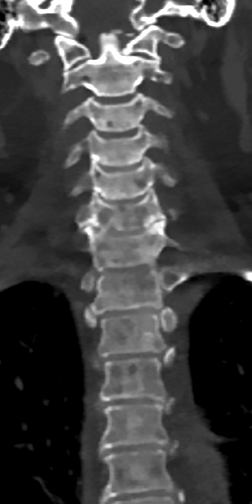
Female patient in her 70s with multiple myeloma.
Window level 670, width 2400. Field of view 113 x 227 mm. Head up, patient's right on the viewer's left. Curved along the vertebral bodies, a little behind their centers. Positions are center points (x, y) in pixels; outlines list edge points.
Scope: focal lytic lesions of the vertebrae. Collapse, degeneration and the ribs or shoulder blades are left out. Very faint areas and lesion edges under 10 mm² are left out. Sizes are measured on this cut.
Coronal CT reformat of the spine, 40 keV virtual monoenergetic image; low-dose, no contrast.
Levels shown: C1 to T6.
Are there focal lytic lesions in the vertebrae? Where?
Lytic lesion, 5 x 4 mm, at center (140, 183).
Lytic lesion, 7 x 5 mm, at center (105, 215).
Lytic lesion, 7 x 5 mm, seen as 2 separate areas, of which the first was measured, center (117, 372) and center (132, 371).
Lytic lesion, 7 x 4 mm, at center (119, 475).
Lytic lesion, 5 x 3 mm, at center (156, 470).